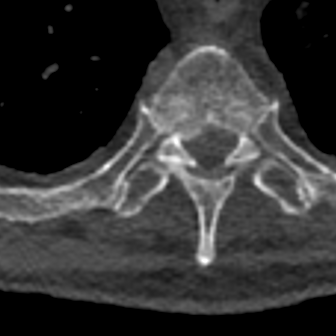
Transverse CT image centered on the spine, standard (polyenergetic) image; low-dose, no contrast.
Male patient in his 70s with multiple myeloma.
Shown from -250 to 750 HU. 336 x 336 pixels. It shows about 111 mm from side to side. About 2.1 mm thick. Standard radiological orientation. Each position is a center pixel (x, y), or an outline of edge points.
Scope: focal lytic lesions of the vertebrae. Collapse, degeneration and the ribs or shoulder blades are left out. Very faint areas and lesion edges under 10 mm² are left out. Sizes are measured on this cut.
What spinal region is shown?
Thoracic spine.
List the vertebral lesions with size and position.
No lytic lesion is recorded on this cut.